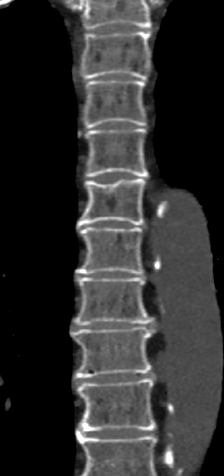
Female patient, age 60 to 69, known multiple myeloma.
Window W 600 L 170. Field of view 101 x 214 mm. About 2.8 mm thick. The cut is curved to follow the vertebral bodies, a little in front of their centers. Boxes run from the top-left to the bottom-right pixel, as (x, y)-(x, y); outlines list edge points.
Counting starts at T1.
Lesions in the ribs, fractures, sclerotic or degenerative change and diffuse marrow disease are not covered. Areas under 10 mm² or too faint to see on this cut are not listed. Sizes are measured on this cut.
Coronal reconstruction of a spine CT, monoenergetic 120 keV image; non-contrast, dual-layer spectral CT.
The image shows T1 to T10.
Findings:
[{"label": "osteolytic lesion", "size": "partly visible", "location": "(117, 0)-(125, 10)"},
{"label": "osteolytic lesion", "size": "6 x 4 mm", "location": "(130, 61)-(143, 70)"},
{"label": "osteolytic lesion", "size": "8 x 4 mm", "location": "(93, 92)-(102, 108)"},
{"label": "osteolytic lesion", "size": "7 x 4 mm", "location": "(107, 197)-(116, 210)"},
{"label": "osteolytic lesion", "size": "8 x 4 mm", "location": "(128, 193)-(137, 210)"},
{"label": "osteolytic lesion", "size": "10 x 7 mm", "location": "(122, 294)-(137, 316)"},
{"label": "osteolytic lesion", "size": "6 x 4 mm", "location": "(92, 360)-(100, 370)"}]